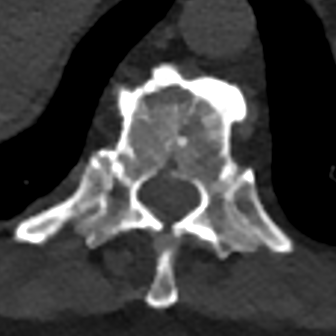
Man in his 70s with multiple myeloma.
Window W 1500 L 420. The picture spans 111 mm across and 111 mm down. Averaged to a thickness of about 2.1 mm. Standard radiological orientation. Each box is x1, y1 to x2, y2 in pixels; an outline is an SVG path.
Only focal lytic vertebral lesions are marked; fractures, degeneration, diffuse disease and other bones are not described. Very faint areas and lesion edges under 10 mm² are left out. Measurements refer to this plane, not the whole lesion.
Transverse CT image centered on the spine, virtual monoenergetic reconstruction at 40 keV; low-dose, no contrast.
Region: thoracic spine.
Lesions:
[{"label": "focal osteolytic lesion", "size": "11 x 5 mm", "location": "x1=110 y1=182 x2=126 y2=214"},
{"label": "focal osteolytic lesion", "size": "16 x 7 mm", "location": "in 2 parts (size of the first), x1=143 y1=86 x2=191 y2=109 and x1=178 y1=116 x2=200 y2=135"}]